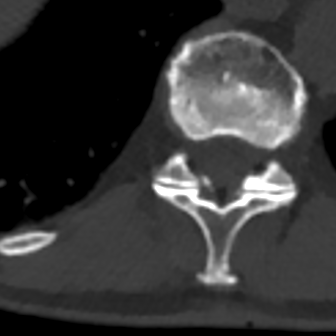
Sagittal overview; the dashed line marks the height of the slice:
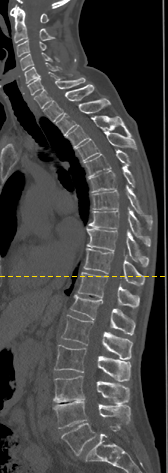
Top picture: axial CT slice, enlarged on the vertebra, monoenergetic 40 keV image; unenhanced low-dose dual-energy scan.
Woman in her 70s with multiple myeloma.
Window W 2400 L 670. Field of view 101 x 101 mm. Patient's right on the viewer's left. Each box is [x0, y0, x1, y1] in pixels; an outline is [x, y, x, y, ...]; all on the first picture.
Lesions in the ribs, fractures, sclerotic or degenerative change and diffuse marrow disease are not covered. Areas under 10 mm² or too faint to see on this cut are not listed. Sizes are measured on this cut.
The slice cuts parts of T10 and T11.
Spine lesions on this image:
8 mm lytic lesion, at [259, 49, 275, 76].
Total: one lytic lesion.